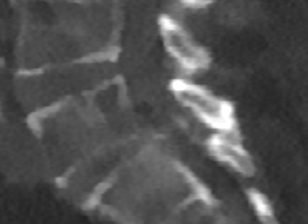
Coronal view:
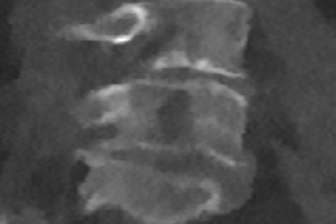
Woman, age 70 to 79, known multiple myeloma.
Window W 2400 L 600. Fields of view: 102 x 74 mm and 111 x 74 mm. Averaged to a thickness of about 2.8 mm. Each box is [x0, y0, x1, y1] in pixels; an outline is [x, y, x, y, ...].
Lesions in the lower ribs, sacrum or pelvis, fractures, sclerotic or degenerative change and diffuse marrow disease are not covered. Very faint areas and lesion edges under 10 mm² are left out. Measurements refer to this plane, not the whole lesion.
Spine CT, one level in sagittal and coronal reformats, monoenergetic 40 keV image; non-contrast, dual-layer spectral CT.
Lumbar spine.
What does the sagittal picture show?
Lytic lesion, 16 by 8 mm, outline [111, 85, 117, 88, 114, 104, 123, 125, 119, 132, 107, 124, 108, 116, 104, 114, 96, 100, 96, 96].
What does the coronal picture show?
Lytic lesion, 18 by 10 mm, at [157, 90, 189, 143].
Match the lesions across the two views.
The lesion at [96, 85, 123, 132] (sagittal) is the one at [157, 90, 189, 143] (coronal): 9 mm front to back, 11 mm side to side, 18 mm tall.